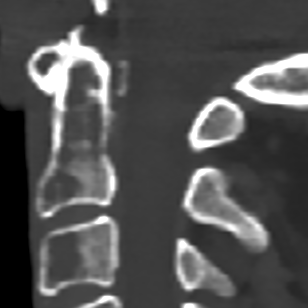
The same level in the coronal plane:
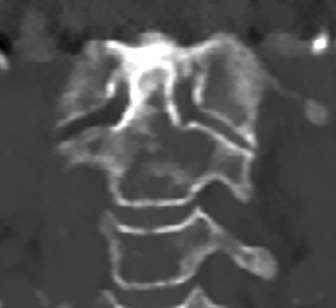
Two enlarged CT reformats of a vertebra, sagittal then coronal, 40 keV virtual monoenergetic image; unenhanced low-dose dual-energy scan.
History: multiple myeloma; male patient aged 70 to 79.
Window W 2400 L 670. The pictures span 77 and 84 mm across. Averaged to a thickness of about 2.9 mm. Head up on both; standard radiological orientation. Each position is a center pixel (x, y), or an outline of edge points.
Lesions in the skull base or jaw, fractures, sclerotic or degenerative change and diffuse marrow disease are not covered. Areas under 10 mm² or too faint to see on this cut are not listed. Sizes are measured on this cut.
Cervical spine.
The pictures are centered on C2. Neighbors in view: C1, C3 and C4.
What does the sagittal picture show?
- 13 by 9 mm focal lytic lesion, in 3 parts (size of the first), center (82, 119), center (61, 184) and center (67, 154).
- 5 by 4 mm focal lytic lesion, at center (81, 74).
- 13 by 8 mm focal lytic lesion, at center (63, 257).
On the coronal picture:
26 by 21 mm focal lytic lesion, outline (157, 104) (163, 106) (175, 127) (205, 134) (214, 142) (211, 161) (204, 174) (190, 167) (182, 168) (178, 162) (147, 162) (141, 170) (150, 177) (167, 176) (168, 190) (161, 198) (129, 198) (122, 191) (130, 166) (126, 140) (143, 134) (147, 139) (141, 144) (147, 151) (154, 153) (160, 147) (146, 122).
18 by 12 mm focal lytic lesion, at center (151, 257).
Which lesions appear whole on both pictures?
Sagittal center (63, 257) matches coronal center (151, 257); AP 8 mm, transverse 17 mm, craniocaudal 12 mm.